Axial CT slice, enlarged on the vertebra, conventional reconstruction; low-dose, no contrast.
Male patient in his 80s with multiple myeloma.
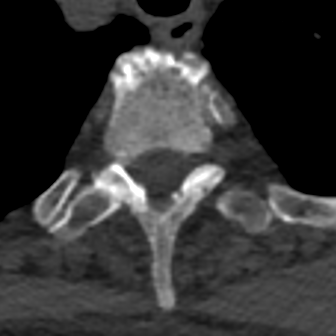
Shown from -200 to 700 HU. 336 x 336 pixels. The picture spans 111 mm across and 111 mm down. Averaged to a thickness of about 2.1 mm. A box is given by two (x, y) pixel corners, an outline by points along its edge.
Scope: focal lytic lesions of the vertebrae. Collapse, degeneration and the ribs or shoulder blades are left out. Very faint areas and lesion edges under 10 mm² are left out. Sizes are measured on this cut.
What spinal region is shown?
Thoracic spine.
Levels in the slice: T2 and T3.
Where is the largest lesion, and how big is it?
- 7 x 5 mm focal osteolytic lesion, at (148, 76)-(168, 90).